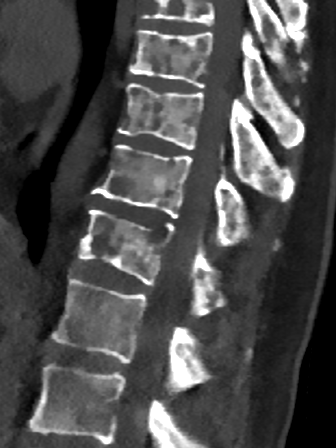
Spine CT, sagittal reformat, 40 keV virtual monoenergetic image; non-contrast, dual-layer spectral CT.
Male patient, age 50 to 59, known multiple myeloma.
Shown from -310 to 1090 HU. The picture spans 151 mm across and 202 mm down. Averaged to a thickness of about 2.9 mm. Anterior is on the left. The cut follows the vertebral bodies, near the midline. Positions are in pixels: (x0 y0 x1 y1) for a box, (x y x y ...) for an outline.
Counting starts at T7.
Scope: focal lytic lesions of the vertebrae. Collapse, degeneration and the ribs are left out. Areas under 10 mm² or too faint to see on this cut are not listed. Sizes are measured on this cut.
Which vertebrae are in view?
The image shows T7 to L2.
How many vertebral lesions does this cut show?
Nine focal lytic lesions.
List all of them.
- Focal lytic lesion, partly visible, seen as 3 separate areas, (139 0 157 13), (167 0 185 15) and (197 7 207 14).
- Focal lytic lesion, 12 mm, seen as 4 separate areas, of which the first was measured, (150 55 174 73), (186 60 200 78), (169 39 187 51) and (198 40 205 49).
- Focal lytic lesion, 9 mm, seen as 2 separate areas, of which the first was measured, (143 102 162 112) and (152 118 161 130).
- Focal lytic lesion, 11 mm, at (110 174 127 196).
- Focal lytic lesion, 9 mm, at (127 151 146 157).
- Focal lytic lesion, 4 mm, at (167 159 174 166).
- Focal lytic lesion, 19 mm, at (91 217 116 257).
- Focal lytic lesion, 9 mm, at (133 255 146 271).
- Focal lytic lesion, 12 mm, at (142 226 168 243).